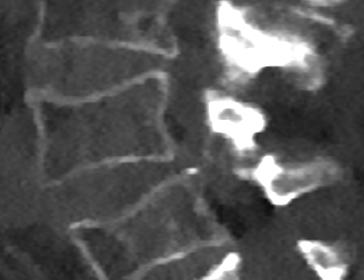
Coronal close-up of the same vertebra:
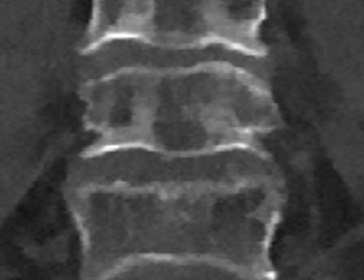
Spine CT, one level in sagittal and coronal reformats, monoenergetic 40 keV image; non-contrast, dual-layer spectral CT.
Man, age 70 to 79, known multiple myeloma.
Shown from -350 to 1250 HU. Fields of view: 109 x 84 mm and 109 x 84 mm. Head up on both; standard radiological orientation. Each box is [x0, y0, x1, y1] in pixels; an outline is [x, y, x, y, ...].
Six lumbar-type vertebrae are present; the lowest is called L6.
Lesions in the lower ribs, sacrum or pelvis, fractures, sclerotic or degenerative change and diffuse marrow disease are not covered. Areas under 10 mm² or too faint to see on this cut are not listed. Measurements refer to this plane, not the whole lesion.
Lumbar spine.
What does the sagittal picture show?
Focal osteolytic lesion, partly shown, in 2 parts, [44, 0, 91, 39] and [138, 16, 153, 30]. 10 by 9 mm focal osteolytic lesion, at [41, 102, 72, 131]. 19 by 10 mm focal osteolytic lesion, outline [130, 100, 156, 103, 155, 107, 144, 105, 139, 109, 147, 116, 141, 124, 154, 127, 160, 134, 162, 153, 154, 150, 146, 155, 136, 155, 143, 149, 135, 136, 135, 122, 130, 114, 124, 112, 125, 104]. Partly shown focal osteolytic lesion, outline [95, 228, 101, 229, 107, 236, 114, 237, 120, 245, 116, 262, 119, 266, 130, 267, 132, 263, 137, 264, 121, 279, 108, 278, 105, 265, 96, 258, 89, 243, 83, 238, 84, 232]. 16 by 8 mm focal osteolytic lesion, outline [185, 193, 189, 196, 193, 211, 198, 216, 205, 217, 206, 229, 210, 232, 208, 239, 201, 239, 192, 228, 186, 230, 185, 236, 174, 220, 174, 208].
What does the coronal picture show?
Focal osteolytic lesion, partly shown, in 3 parts, [154, 0, 196, 30], [102, 0, 118, 23] and [229, 0, 251, 12]. Focal osteolytic lesion, 14 by 12 mm, outline [122, 76, 130, 78, 134, 87, 134, 94, 128, 106, 131, 117, 127, 122, 112, 120, 115, 98, 110, 91, 97, 98, 93, 95, 101, 85, 107, 85]. Focal osteolytic lesion, 26 by 17 mm, outline [202, 71, 212, 77, 196, 83, 189, 94, 191, 97, 206, 95, 209, 100, 183, 104, 179, 111, 183, 120, 199, 122, 210, 136, 201, 148, 195, 145, 183, 150, 165, 148, 154, 131, 158, 118, 155, 110, 160, 104, 156, 90, 164, 78, 167, 78, 166, 82, 172, 89, 181, 89, 183, 82, 175, 80]. Focal osteolytic lesion, 11 by 6 mm, in 2 parts (size of the first), [213, 194, 247, 217] and [250, 190, 263, 203].
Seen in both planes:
Sagittal [124, 100, 163, 155] matches coronal [154, 71, 212, 150]; AP 12 mm, transverse 18 mm, craniocaudal 24 mm.